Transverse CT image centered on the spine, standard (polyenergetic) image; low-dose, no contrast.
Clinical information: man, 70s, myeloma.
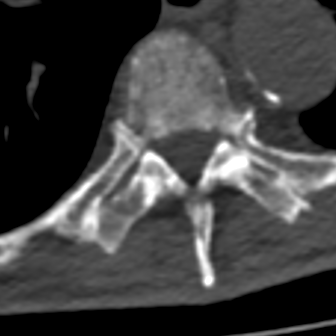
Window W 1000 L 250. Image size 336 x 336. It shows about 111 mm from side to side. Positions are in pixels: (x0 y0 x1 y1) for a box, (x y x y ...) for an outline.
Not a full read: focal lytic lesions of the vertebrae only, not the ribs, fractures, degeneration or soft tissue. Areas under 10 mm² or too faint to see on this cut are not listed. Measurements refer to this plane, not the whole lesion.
Region: thoracic spine.
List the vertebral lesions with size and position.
0.5 x 0.4 cm osteolytic lesion, at (129 123 142 134).